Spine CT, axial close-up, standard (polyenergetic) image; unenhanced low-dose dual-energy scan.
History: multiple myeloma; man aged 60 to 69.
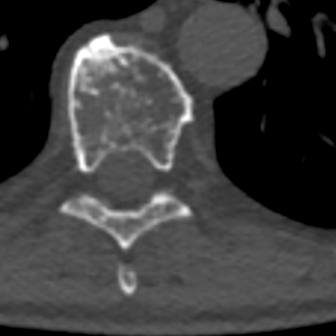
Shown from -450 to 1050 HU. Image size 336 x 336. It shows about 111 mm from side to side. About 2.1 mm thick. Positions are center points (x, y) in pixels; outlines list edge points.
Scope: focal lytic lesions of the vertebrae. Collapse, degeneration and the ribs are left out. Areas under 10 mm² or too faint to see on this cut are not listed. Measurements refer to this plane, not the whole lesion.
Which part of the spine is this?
Region: thoracic spine.
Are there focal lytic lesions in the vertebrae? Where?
- Osteolytic lesion, 36 x 22 mm, seen as 2 separate areas, of which the first was measured, outline (141, 62) (152, 65) (159, 77) (170, 80) (174, 94) (171, 101) (179, 104) (182, 111) (161, 123) (148, 117) (129, 120) (125, 110) (149, 106) (154, 99) (132, 85) (113, 82) (109, 89) (117, 99) (114, 108) (104, 112) (106, 121) (97, 137) (100, 145) (91, 150) (92, 140) (82, 135) (77, 127) (75, 113) (82, 107) (74, 93) (99, 97) (98, 80) (123, 68) (137, 82) (144, 83) (148, 78) (139, 71) and outline (158, 130) (165, 132) (162, 137) (162, 145) (165, 149) (164, 161) (155, 156) (148, 142) (149, 136).